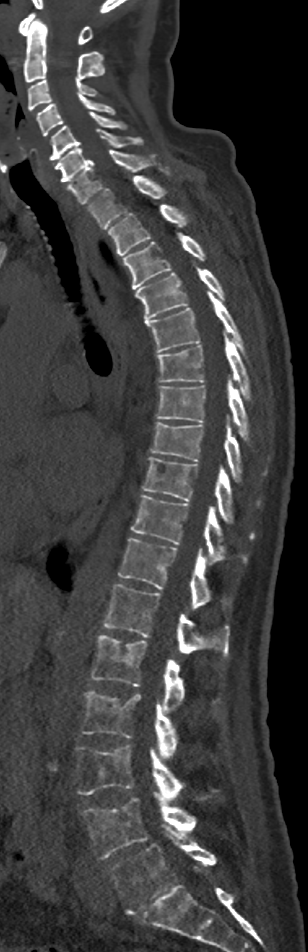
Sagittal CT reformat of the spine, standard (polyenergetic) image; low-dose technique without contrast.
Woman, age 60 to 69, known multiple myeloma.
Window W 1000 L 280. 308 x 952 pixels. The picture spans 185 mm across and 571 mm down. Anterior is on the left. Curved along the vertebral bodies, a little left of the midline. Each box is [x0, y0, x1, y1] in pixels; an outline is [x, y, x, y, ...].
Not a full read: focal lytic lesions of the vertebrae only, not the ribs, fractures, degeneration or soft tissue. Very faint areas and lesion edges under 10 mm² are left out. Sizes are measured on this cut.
The image shows C1 to L5.
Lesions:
[{"label": "focal osteolytic lesion", "size": "7 by 5 mm", "location": "[151, 248, 159, 256]"},
{"label": "focal osteolytic lesion", "size": "8 by 6 mm", "location": "[165, 364, 175, 376]"},
{"label": "focal osteolytic lesion", "size": "6 by 5 mm", "location": "[157, 464, 165, 472]"},
{"label": "focal osteolytic lesion", "size": "7 by 3 mm", "location": "[211, 534, 216, 544]"},
{"label": "focal osteolytic lesion", "size": "13 by 7 mm", "location": "[95, 657, 109, 676]"},
{"label": "focal osteolytic lesion", "size": "8 by 6 mm", "location": "[95, 715, 105, 724]"},
{"label": "focal osteolytic lesion", "size": "32 by 19 mm", "location": "outline [87, 752, 94, 757, 99, 755, 109, 756, 112, 760, 114, 770, 129, 777, 130, 781, 122, 783, 113, 778, 112, 781, 107, 782, 108, 771, 103, 764, 98, 764, 96, 766, 97, 777, 95, 784, 90, 784, 88, 781, 84, 782, 82, 779, 82, 771, 85, 768, 82, 766, 82, 759]"},
{"label": "focal osteolytic lesion", "size": "5 by 4 mm", "location": "[87, 813, 93, 820]"},
{"label": "focal osteolytic lesion", "size": "7 by 5 mm", "location": "[117, 813, 127, 820]"}]